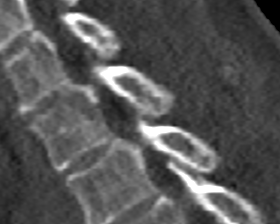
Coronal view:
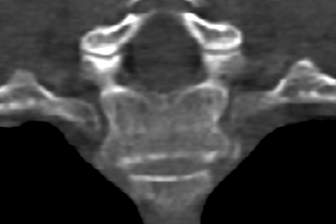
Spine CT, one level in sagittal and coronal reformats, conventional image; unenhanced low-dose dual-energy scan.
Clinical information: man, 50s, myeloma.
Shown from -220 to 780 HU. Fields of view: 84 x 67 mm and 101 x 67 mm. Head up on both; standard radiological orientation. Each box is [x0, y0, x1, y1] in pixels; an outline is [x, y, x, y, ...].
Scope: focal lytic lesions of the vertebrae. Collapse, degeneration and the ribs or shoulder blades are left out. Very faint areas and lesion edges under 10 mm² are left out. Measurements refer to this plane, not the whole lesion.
Region: cervical and thoracic spine.
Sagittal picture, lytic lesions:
Lytic lesion, 12 x 5 mm, outline [68, 91, 82, 92, 95, 111, 95, 117, 91, 119, 82, 113, 76, 102, 64, 101, 62, 95]. Lytic lesion, 5 x 4 mm, at [157, 209, 173, 222].
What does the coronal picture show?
Lytic lesion, 8 x 4 mm, at [180, 89, 205, 108].
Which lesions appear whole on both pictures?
Sagittal [62, 91, 96, 119] matches coronal [180, 89, 205, 108]; AP 10 mm, transverse 8 mm, craniocaudal 8 mm.